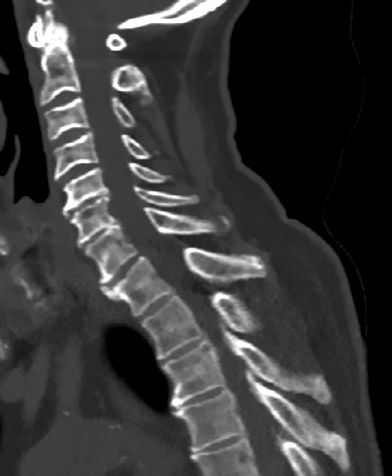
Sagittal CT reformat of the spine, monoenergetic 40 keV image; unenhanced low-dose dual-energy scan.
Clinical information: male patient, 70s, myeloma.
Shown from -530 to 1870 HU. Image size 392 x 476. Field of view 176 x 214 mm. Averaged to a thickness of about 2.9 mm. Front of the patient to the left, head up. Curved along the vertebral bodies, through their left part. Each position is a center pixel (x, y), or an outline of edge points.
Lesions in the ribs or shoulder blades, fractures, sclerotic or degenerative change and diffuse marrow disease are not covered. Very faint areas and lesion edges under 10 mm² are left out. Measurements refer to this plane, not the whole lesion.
Vertebrae in view: C1 to T5.
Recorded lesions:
0.7 x 0.4 cm lytic lesion, at center (87, 213). 0.7 x 0.4 cm lytic lesion, at center (137, 296). Lytic lesion, 0.5 x 0.4 cm, at center (243, 455).
Total: three lytic lesions.